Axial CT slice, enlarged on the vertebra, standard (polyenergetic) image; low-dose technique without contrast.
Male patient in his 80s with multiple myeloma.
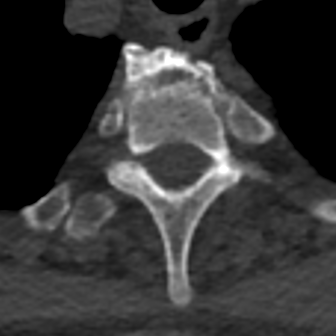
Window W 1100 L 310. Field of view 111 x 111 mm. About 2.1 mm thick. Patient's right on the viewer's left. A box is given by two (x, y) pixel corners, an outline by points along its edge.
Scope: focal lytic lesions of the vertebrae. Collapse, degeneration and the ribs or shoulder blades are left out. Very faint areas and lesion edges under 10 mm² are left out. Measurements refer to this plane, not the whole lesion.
Region: thoracic spine.
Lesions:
No lytic lesion was outlined on this cut.